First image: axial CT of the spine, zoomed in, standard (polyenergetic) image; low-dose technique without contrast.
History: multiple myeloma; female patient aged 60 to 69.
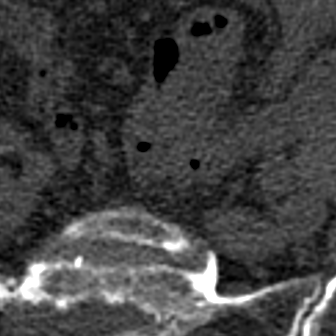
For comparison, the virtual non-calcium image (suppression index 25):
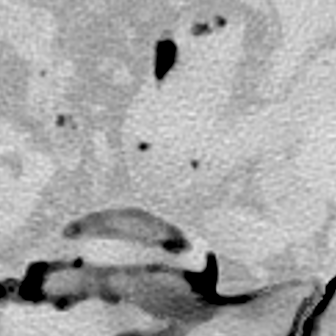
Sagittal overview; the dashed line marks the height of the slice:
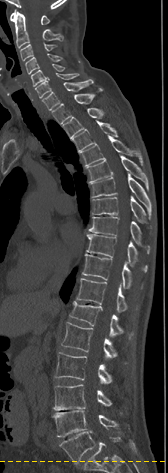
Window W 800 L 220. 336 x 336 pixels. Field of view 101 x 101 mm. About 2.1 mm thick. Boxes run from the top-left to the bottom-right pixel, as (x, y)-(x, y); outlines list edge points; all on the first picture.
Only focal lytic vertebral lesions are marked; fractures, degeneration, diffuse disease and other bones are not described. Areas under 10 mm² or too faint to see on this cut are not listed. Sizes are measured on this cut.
This is L5.
Findings:
No lytic lesion is recorded on this cut.